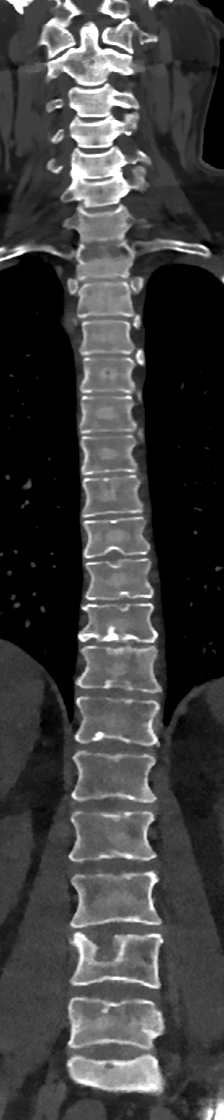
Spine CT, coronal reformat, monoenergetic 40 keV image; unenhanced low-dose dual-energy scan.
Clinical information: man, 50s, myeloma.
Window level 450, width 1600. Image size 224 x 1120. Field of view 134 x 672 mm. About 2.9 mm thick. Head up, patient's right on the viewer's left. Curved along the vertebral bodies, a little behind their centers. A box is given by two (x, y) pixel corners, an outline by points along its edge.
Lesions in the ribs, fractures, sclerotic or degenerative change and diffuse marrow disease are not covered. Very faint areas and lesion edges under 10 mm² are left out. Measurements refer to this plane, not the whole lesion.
Levels shown: C1 to L5.
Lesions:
12 x 6 mm osteolytic lesion, at (68, 60)-(84, 74). 7 x 4 mm osteolytic lesion, at (84, 52)-(94, 59). Osteolytic lesion, 29 x 11 mm, at (80, 242)-(128, 260). 8 x 6 mm osteolytic lesion, at (127, 827)-(139, 838). 10 x 6 mm osteolytic lesion, at (87, 890)-(97, 903). Osteolytic lesion, 7 x 3 mm, at (142, 956)-(151, 963).
In all, six osteolytic lesions on this image. Largest: 29 x 11 mm.